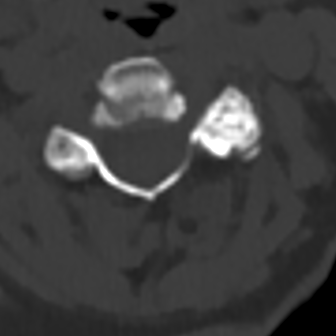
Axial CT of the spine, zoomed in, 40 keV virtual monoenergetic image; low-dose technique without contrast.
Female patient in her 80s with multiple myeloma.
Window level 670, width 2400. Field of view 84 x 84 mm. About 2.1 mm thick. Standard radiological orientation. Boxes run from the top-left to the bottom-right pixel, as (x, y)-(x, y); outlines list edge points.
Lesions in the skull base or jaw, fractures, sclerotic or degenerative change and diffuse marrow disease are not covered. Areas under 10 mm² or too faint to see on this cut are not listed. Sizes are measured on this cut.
Cervical spine.
Levels in the slice: C3 and C4.
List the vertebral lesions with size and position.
No focal lytic lesion is marked on this image.